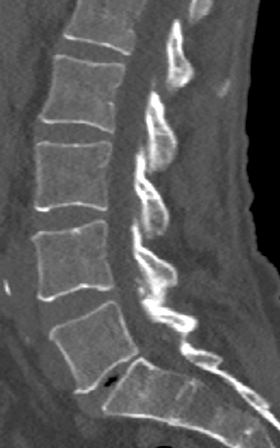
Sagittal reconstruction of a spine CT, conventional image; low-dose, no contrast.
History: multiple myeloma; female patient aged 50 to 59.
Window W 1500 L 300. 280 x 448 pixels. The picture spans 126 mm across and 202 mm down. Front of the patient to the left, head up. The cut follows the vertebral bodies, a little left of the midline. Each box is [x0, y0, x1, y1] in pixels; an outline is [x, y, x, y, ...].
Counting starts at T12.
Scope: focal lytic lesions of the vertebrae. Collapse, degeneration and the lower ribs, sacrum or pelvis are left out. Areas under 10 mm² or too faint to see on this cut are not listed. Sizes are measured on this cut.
Levels shown: T12 to L5.
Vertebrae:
T12: [188, 0, 211, 22]; L1: [64, 0, 192, 91]; L2: [38, 54, 176, 171]; L3: [34, 141, 168, 237]; L4: [32, 221, 176, 304]; L5: [49, 288, 196, 393]
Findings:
- Osteolytic lesion, partly visible, at [97, 0, 105, 6].